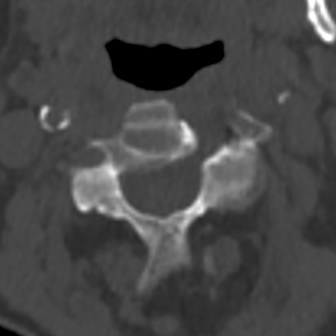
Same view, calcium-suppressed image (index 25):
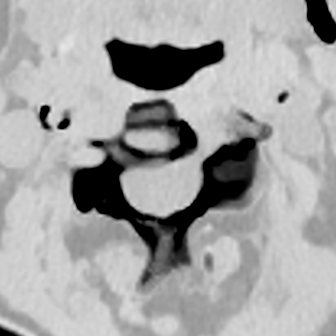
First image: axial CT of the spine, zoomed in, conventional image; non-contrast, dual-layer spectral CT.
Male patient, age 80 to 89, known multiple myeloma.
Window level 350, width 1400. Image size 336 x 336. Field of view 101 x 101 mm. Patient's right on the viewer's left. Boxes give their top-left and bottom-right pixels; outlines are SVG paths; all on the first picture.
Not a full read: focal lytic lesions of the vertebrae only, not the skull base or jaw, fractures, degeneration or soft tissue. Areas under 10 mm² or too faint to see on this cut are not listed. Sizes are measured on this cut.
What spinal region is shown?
Region: cervical spine.
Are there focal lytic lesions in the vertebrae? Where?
No focal lytic lesion is marked on this image.